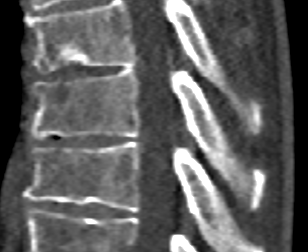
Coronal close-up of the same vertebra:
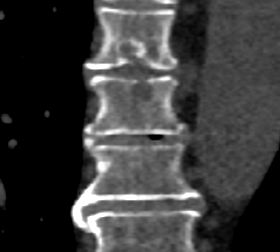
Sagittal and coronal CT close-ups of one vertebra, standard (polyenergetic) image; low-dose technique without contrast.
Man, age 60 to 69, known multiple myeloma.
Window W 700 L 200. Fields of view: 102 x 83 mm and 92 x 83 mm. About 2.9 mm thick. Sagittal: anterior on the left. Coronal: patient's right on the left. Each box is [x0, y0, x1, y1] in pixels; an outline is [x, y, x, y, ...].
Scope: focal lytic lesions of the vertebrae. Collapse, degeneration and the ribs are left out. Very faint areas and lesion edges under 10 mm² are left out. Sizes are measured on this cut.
The pictures show the thoracic spine.
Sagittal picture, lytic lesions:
Focal osteolytic lesion, 8 x 4 mm, at [112, 11, 123, 35]. Focal osteolytic lesion, 7 x 5 mm, at [53, 82, 68, 101].
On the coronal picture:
9 x 4 mm focal osteolytic lesion, seen as 2 separate areas, of which the first was measured, [120, 44, 143, 61] and [148, 46, 158, 57]. Focal osteolytic lesion, 7 x 6 mm, outline [140, 80, 145, 81, 151, 87, 149, 99, 131, 95, 134, 84].
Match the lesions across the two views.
The lesion at [53, 82, 68, 101] (sagittal) is the one at [131, 80, 151, 99] (coronal): 5 mm front to back, 7 mm side to side, 6 mm tall.